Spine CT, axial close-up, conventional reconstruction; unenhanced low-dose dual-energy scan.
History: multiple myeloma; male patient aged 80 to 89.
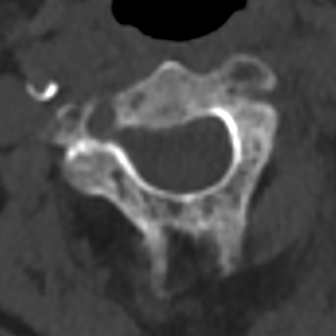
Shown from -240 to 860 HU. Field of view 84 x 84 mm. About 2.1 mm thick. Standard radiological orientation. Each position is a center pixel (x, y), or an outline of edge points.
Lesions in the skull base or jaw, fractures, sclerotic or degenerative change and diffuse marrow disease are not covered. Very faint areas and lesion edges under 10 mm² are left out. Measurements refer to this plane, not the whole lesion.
This is C2.
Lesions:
Lytic lesion, 8 x 5 mm, at center (244, 71).
Summary: one lytic lesion.